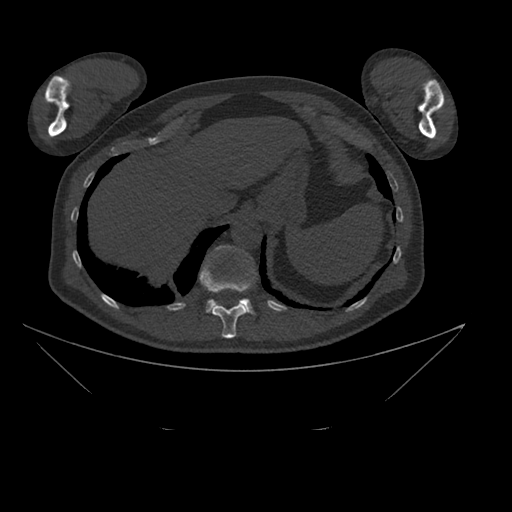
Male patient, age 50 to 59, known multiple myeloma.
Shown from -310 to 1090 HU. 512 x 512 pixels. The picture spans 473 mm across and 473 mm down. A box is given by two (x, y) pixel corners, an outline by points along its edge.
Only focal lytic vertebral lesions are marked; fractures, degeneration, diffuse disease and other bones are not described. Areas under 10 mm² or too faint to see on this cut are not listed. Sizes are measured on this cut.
CT, axial slice, full field of view, standard (polyenergetic) image; low-dose technique without contrast.
The slice lies in the thoracic and lumbar spine.
Vertebra: (200, 271)-(246, 337).
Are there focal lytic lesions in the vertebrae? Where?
No focal lytic lesion is marked on this image.